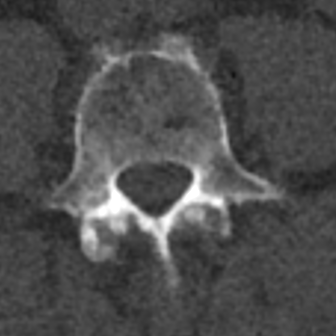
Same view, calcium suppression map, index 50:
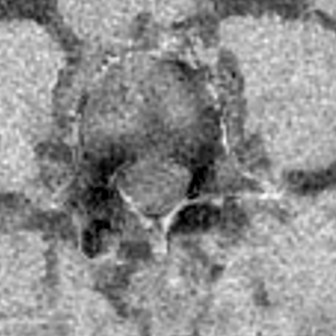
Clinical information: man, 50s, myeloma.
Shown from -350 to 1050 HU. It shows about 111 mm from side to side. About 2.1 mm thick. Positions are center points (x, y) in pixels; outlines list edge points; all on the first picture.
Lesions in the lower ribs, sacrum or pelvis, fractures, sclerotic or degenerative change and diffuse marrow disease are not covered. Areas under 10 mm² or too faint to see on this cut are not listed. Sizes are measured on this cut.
Top picture: axial CT of the spine, zoomed in, standard (polyenergetic) image; low-dose technique without contrast.
Region: lumbar spine.
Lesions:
- Focal lytic lesion, 25 x 12 mm, outline (136, 57) (155, 57) (157, 64) (154, 71) (148, 71) (145, 74) (145, 79) (141, 83) (126, 84) (128, 91) (126, 97) (132, 101) (132, 104) (124, 118) (117, 118) (112, 113) (103, 110) (105, 97) (102, 91) (115, 88) (114, 83) (108, 82) (108, 76) (115, 69) (128, 68); about 30 HU inside.
- Focal lytic lesion, 10 x 6 mm, at center (179, 120); about -20 HU inside.